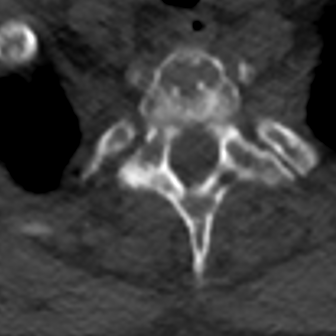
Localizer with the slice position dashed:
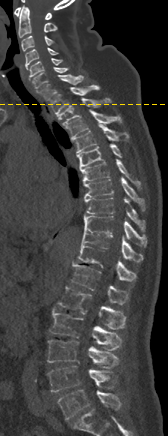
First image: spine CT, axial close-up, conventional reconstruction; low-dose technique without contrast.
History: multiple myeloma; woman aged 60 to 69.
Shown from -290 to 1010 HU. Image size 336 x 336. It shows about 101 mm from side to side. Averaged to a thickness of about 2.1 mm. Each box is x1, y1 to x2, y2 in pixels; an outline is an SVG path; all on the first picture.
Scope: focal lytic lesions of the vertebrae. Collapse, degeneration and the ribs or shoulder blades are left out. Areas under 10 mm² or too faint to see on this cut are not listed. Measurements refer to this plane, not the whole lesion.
Levels in the slice: T1 and T2.
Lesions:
18 by 11 mm osteolytic lesion, outline M177 60H183L192 67L208 61L218 71V81L214 85H207L200 80L191 95H182L176 85L164 88L161 85V71L172 66Z.
6 by 5 mm osteolytic lesion, at x1=144 y1=142 x2=162 y2=160.